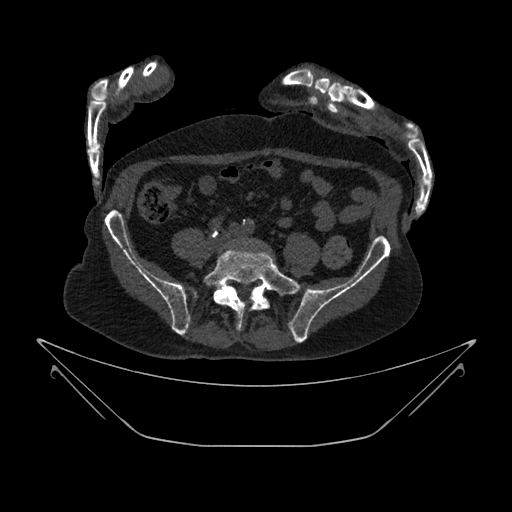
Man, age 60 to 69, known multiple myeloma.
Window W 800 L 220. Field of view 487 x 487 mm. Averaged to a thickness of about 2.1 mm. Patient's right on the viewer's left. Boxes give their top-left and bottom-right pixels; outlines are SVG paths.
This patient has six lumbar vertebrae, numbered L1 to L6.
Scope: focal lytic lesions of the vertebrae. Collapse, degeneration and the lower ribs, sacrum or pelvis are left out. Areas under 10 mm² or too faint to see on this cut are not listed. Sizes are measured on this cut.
Transverse CT image of the body, conventional image; non-contrast, dual-layer spectral CT.
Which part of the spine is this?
Lumbar spine.
Vertebra: x1=204 y1=251 x2=299 y2=327.
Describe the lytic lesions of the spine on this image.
No lytic lesion is recorded on this cut.